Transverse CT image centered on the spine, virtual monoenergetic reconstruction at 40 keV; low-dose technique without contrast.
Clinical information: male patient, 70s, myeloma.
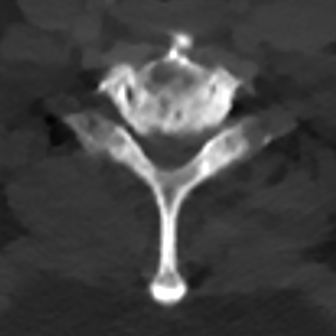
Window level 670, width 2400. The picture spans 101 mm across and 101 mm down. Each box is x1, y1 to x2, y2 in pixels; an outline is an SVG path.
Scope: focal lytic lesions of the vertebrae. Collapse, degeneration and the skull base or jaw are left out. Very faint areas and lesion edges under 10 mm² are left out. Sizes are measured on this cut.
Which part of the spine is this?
The slice lies in the cervical spine.
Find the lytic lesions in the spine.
- 7 x 6 mm focal lytic lesion, at x1=151 y1=65 x2=172 y2=83.